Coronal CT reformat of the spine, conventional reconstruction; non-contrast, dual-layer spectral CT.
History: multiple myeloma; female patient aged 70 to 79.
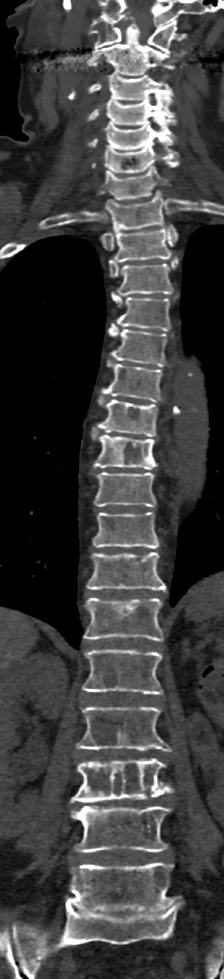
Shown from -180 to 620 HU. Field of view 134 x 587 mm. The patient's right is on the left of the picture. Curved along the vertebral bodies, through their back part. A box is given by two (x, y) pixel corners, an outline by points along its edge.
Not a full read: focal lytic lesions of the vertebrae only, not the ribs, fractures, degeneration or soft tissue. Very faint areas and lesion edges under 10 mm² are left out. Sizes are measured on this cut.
The image shows C1 to L5.
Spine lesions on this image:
1.2 x 1.0 cm osteolytic lesion, at (94, 23)-(110, 42). Osteolytic lesion, 1.1 x 0.7 cm, at (121, 158)-(136, 169). 0.7 x 0.5 cm osteolytic lesion, at (118, 368)-(125, 379). 0.9 x 0.7 cm osteolytic lesion, at (128, 408)-(139, 420). Osteolytic lesion, 1.3 x 1.1 cm, at (124, 443)-(141, 463). 0.6 x 0.4 cm osteolytic lesion, at (107, 519)-(114, 527). Osteolytic lesion, 1.0 x 0.7 cm, at (136, 607)-(151, 618). Osteolytic lesion, 1.2 x 0.9 cm, at (103, 667)-(117, 686). 2.1 x 1.8 cm osteolytic lesion, outline (96, 716) (105, 718) (107, 717) (113, 722) (118, 717) (119, 725) (115, 734) (116, 741) (114, 744) (110, 743) (100, 745) (95, 741) (90, 729) (92, 726) (90, 721). 1.8 x 0.8 cm osteolytic lesion, in 4 parts (size of the first), outline (130, 764) (134, 764) (138, 770) (136, 774) (138, 777) (138, 792) (131, 791) (128, 793) (126, 791) (127, 777) (125, 773) (125, 767), (87, 770)-(109, 790), (144, 766)-(153, 784) and (115, 775)-(120, 791). Osteolytic lesion, 1.2 x 0.8 cm, at (154, 867)-(168, 885).
Total: eleven osteolytic lesions. Largest: 2.1 x 1.8 cm.